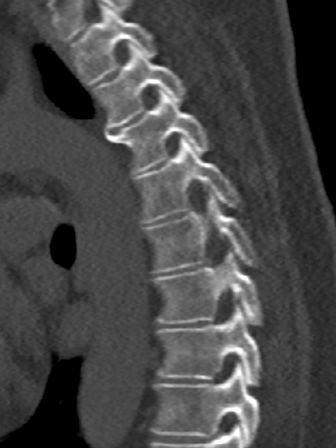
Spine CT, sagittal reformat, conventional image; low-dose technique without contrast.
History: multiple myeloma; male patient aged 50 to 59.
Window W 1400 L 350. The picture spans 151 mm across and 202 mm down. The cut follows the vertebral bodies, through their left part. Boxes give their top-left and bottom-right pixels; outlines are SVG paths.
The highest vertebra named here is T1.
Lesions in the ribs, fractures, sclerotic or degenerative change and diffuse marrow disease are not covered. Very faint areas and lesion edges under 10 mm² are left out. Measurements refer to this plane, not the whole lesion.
The image shows T1 to T10.
Levels:
T1: x1=47 y1=0 x2=132 y2=40
T2: x1=70 y1=4 x2=156 y2=84
T3: x1=92 y1=45 x2=184 y2=128
T4: x1=107 y1=90 x2=208 y2=171
T5: x1=134 y1=138 x2=238 y2=222
T6: x1=143 y1=196 x2=256 y2=272
T7: x1=154 y1=253 x2=262 y2=323
T8: x1=157 y1=306 x2=260 y2=385
T9: x1=150 y1=364 x2=258 y2=445
T10: x1=150 y1=426 x2=245 y2=447
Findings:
Focal lytic lesion, partly shown, at x1=54 y1=0 x2=65 y2=8. Focal lytic lesion, 4 mm, at x1=193 y1=288 x2=201 y2=296.
Total: two focal lytic lesions.